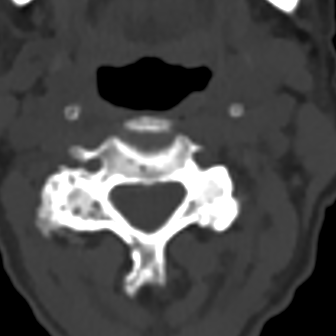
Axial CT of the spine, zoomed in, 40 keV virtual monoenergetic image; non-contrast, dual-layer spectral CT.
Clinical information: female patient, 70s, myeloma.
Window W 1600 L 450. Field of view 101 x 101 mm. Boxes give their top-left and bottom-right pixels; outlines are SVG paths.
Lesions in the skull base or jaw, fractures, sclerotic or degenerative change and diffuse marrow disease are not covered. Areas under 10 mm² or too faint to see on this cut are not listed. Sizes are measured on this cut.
Region: cervical spine.
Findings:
No focal lytic lesion is marked on this image.